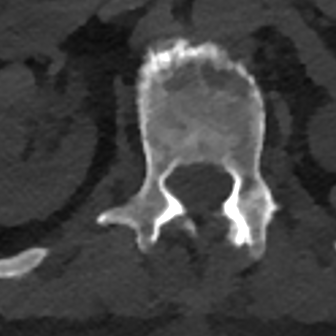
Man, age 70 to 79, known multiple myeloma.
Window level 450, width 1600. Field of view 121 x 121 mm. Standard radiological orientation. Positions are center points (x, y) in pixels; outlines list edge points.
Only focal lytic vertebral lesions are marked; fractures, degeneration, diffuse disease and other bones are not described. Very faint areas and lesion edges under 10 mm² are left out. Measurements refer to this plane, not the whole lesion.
Transverse CT image centered on the spine, virtual monoenergetic reconstruction at 40 keV; low-dose technique without contrast.
Lumbar spine.
This is L1.
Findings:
19 x 8 mm focal osteolytic lesion, outline (204, 64) (209, 64) (217, 71) (224, 69) (233, 72) (242, 78) (248, 84) (245, 95) (239, 95) (231, 85) (209, 87) (200, 72).
In all, one focal osteolytic lesion on this image.